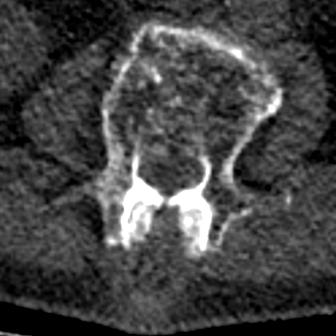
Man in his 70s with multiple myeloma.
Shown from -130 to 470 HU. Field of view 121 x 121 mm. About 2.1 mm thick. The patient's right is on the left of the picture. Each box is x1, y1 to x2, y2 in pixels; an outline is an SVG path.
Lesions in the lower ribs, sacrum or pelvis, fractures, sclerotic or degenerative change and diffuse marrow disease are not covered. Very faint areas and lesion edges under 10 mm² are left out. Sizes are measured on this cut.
Axial CT of the spine, zoomed in, conventional image; low-dose technique without contrast.
Lumbar spine.
Levels in the slice: L1 and L2.
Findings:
22 x 12 mm lytic lesion, outline M147 83L153 84L156 99L149 106L144 102L136 116L130 113V106L124 107L121 111L125 118L123 135H119V127L111 119V113L122 96V89L125 88L129 91L133 89L144 90Z; about -10 HU inside.
35 x 13 mm lytic lesion, in 3 parts (size of the first), outline M241 70L247 74L246 78L242 79L235 89L226 87L221 92L223 101L238 104L243 113L236 122L227 124V127L234 132L235 139L227 154L218 163L209 152V140L204 134L214 124L224 121L209 113L210 97L216 95L217 86L224 77H228L231 72Z, outline M188 50H201L205 62L212 66H219L221 70L206 73L201 68L198 57L191 62L183 60L181 55Z and x1=180 y1=85 x2=199 y2=98; about -30 HU inside.